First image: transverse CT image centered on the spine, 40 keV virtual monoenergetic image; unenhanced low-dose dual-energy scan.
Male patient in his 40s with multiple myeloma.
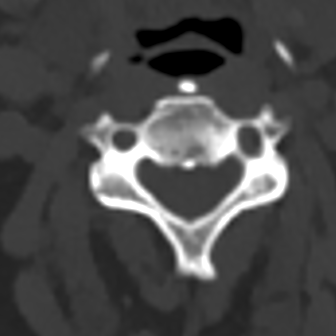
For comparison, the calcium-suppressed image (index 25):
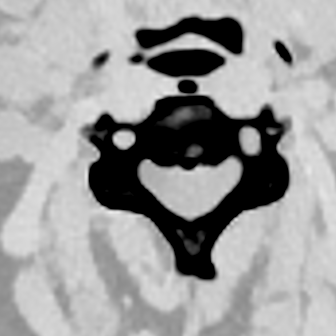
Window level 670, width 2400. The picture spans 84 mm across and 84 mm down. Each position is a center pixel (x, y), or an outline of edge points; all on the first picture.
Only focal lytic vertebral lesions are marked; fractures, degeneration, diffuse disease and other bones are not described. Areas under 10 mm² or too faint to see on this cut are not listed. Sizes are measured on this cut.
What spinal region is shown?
Cervical spine.
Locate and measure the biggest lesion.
No lytic lesion was outlined on this cut.